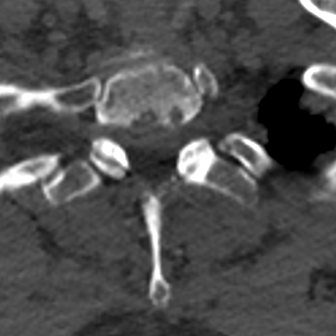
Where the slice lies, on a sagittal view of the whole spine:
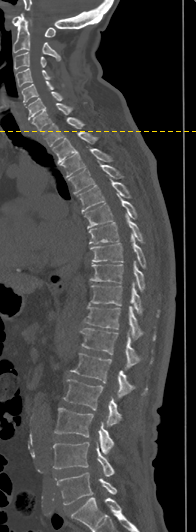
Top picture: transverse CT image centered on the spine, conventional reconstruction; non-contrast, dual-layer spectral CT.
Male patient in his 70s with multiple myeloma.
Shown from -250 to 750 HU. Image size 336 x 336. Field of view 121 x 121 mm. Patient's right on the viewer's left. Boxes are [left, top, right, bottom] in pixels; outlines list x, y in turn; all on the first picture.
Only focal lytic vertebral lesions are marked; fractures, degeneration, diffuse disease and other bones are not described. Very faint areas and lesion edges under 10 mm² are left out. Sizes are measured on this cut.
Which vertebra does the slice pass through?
The slice cuts parts of T1 and T2.
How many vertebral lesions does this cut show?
One focal lytic lesion.
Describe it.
- Focal lytic lesion, 5 by 4 mm, at [171, 108, 181, 122].